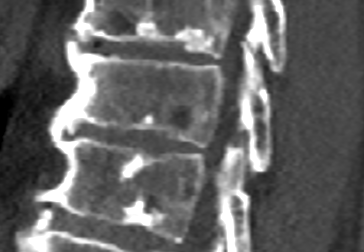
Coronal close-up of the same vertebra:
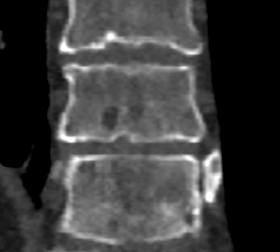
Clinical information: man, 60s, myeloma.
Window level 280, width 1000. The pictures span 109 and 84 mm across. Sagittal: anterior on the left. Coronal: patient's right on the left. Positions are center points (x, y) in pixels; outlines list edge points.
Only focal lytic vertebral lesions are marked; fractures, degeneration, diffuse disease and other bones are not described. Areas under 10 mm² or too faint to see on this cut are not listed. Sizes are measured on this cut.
Sagittal and coronal CT close-ups of one vertebra, conventional image; unenhanced low-dose dual-energy scan.
Thoracic spine.
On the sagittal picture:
- 8 by 6 mm lytic lesion, at center (122, 22).
- 7 by 6 mm lytic lesion, at center (179, 117).
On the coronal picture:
7 by 5 mm lytic lesion, at center (109, 118).
5 by 4 mm lytic lesion, at center (87, 169).
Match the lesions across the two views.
The lesion at center (179, 117) (sagittal) is the one at center (109, 118) (coronal): 6 mm front to back, 5 mm side to side, 7 mm tall.